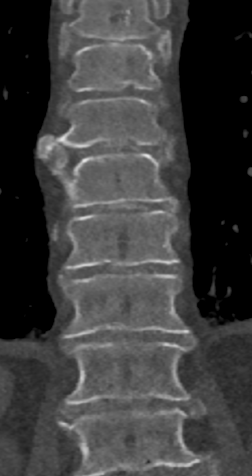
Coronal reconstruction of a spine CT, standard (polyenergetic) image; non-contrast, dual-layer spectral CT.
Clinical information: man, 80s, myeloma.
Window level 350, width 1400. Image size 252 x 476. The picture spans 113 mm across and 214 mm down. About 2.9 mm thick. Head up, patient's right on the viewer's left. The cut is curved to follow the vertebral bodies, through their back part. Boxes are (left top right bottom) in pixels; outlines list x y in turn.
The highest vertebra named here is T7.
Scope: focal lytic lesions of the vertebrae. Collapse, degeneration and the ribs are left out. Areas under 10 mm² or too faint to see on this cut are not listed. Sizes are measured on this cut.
The image shows T7 to L2.
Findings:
No lytic lesion is recorded on this cut.